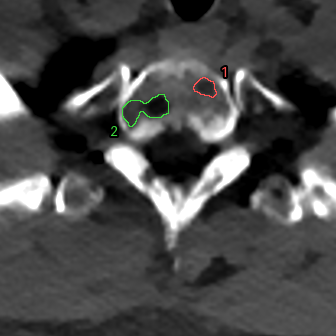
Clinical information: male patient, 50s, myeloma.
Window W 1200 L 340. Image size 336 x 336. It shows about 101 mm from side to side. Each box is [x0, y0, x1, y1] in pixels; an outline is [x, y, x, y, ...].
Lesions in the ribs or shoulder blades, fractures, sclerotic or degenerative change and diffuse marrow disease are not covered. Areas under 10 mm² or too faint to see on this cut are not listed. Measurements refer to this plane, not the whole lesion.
Transverse CT image centered on the spine, monoenergetic 40 keV image; non-contrast, dual-layer spectral CT.
Region: thoracic spine.
The slice cuts parts of T1 and T2.
Vertebra: [104, 59, 248, 235].
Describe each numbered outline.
1. 7 mm focal osteolytic lesion, at [194, 78, 215, 96].
2. Focal osteolytic lesion, 14 mm, outline [159, 95, 163, 95, 167, 102, 167, 112, 160, 116, 150, 116, 140, 110, 130, 125, 123, 115, 123, 108, 131, 101, 146, 104].